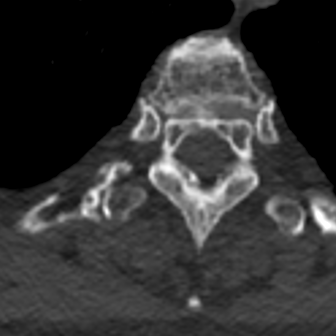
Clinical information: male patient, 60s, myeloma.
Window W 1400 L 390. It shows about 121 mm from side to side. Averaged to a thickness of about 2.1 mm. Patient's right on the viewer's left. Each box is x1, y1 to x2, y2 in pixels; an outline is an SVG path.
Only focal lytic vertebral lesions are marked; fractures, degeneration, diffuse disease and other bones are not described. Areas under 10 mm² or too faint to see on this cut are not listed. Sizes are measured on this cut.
Transverse CT image centered on the spine, conventional image; low-dose, no contrast.
The slice lies in the thoracic spine.
Recorded lesions:
0.5 x 0.3 cm osteolytic lesion, at x1=173 y1=68 x2=180 y2=80.
0.4 x 0.4 cm osteolytic lesion, at x1=211 y1=81 x2=221 y2=91.
0.7 x 0.5 cm osteolytic lesion, in 2 parts (size of the first), x1=228 y1=62 x2=243 y2=80 and x1=236 y1=84 x2=256 y2=99.
0.6 x 0.4 cm osteolytic lesion, at x1=233 y1=130 x2=244 y2=145.